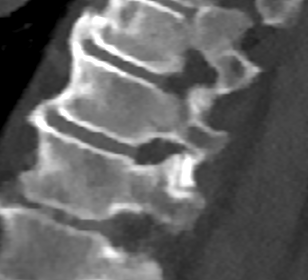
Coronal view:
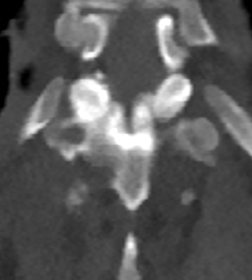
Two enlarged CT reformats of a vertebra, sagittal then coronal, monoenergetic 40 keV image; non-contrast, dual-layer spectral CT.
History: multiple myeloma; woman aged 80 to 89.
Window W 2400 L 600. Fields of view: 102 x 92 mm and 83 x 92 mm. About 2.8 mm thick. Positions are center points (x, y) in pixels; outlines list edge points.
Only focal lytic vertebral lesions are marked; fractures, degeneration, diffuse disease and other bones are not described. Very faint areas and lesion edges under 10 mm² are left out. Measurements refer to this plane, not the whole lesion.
The pictures show the thoracic and lumbar spine.
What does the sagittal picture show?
| Label | Size on this cut | Position |
|---|---|---|
| focal lytic lesion | 9 x 5 mm | center (200, 136) |
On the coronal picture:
| Label | Size on this cut | Position |
|---|---|---|
| focal lytic lesion | 8 x 6 mm | center (72, 133) |
| focal lytic lesion | 8 x 3 mm | center (167, 121) |
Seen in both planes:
The lesion at center (200, 136) (sagittal) is the one at center (72, 133) (coronal): 8 mm front to back, 8 mm side to side, 6 mm tall.